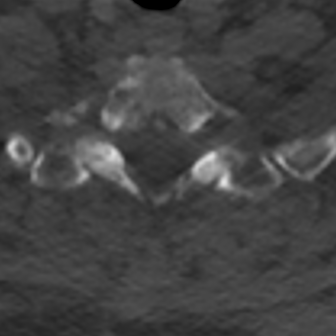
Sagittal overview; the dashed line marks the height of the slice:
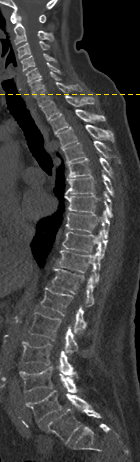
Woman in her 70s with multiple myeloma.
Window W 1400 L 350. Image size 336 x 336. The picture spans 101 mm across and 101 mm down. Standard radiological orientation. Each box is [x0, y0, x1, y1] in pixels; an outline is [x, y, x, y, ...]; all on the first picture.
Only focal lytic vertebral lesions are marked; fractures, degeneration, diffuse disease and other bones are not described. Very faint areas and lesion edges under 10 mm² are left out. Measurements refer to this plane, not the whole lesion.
Top picture: axial CT slice, enlarged on the vertebra, standard (polyenergetic) image; low-dose, no contrast.
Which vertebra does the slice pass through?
The slice cuts parts of C7 and T1.
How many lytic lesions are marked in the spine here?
One focal lytic lesion.
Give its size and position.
- 5 by 4 mm focal lytic lesion, at [115, 90, 127, 102].